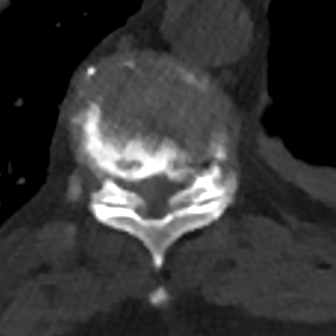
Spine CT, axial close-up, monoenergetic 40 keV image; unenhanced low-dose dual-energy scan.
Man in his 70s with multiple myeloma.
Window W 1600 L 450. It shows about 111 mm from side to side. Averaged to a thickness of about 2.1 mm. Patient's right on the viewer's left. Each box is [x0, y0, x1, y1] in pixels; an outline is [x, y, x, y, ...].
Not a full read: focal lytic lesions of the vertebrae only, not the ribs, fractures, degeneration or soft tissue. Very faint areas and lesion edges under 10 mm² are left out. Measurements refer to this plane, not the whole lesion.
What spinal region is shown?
Region: thoracic spine.
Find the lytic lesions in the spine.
No focal lytic lesion is marked on this image.